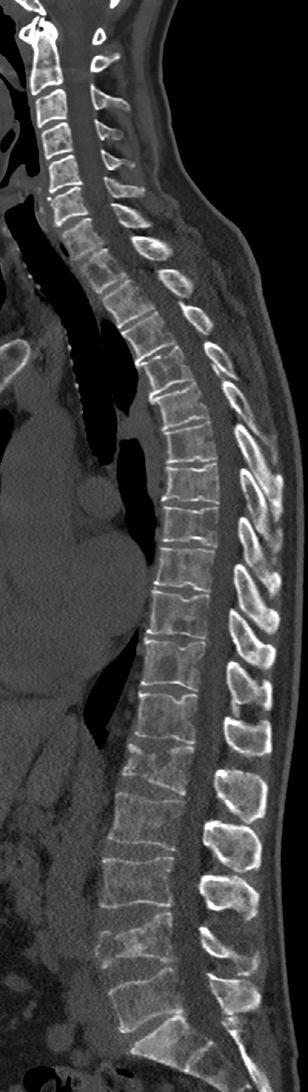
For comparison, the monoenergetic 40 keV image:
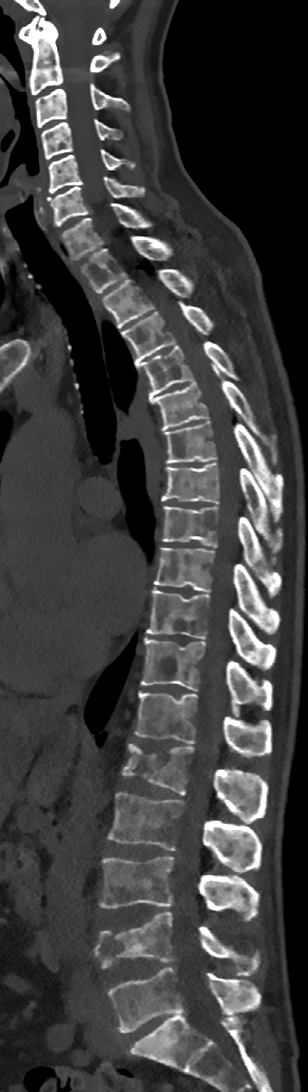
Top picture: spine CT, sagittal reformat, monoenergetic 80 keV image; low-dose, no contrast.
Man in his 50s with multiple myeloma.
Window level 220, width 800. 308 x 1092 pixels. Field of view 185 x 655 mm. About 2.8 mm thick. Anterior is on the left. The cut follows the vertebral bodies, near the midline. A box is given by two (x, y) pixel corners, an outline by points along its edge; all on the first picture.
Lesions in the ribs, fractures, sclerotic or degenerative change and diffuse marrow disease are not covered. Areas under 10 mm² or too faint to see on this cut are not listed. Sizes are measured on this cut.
Levels shown: C1 to L5.
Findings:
6 mm focal osteolytic lesion, at (59, 143)-(65, 149). 13 mm focal osteolytic lesion, seen as 2 separate areas, of which the first was measured, (89, 265)-(107, 280) and (108, 261)-(118, 272). 9 mm focal osteolytic lesion, at (136, 329)-(147, 343). 9 mm focal osteolytic lesion, at (156, 334)-(170, 343). 21 mm focal osteolytic lesion, at (149, 358)-(181, 389). 15 mm focal osteolytic lesion, at (171, 434)-(185, 457). 14 mm focal osteolytic lesion, at (246, 486)-(258, 508). 12 mm focal osteolytic lesion, at (205, 511)-(216, 529). 24 mm focal osteolytic lesion, outline (200, 606) (205, 606) (207, 609) (207, 628) (204, 630) (201, 629) (195, 634) (191, 634) (190, 628) (188, 628) (187, 630) (178, 630) (173, 628) (173, 623) (177, 618) (181, 618) (188, 623) (194, 620) (196, 618) (194, 614) (197, 608). 15 mm focal osteolytic lesion, at (160, 655)-(176, 679). Focal osteolytic lesion, 9 mm, at (170, 722)-(181, 733). Focal osteolytic lesion, 13 mm, seen as 2 separate areas, of which the first was measured, (131, 754)-(151, 774) and (157, 755)-(170, 767). 25 mm focal osteolytic lesion, outline (167, 809) (171, 813) (170, 817) (172, 819) (176, 819) (178, 825) (178, 841) (176, 846) (167, 844) (165, 841) (146, 841) (144, 839) (140, 839) (139, 833) (142, 824) (146, 824) (150, 830) (156, 830) (162, 824) (166, 823) (165, 812). 5 mm focal osteolytic lesion, at (223, 848)-(231, 855). Focal osteolytic lesion, 15 mm, at (108, 885)-(132, 903). Focal osteolytic lesion, 11 mm, at (151, 876)-(164, 890). Focal osteolytic lesion, 16 mm, at (99, 935)-(124, 956). 13 mm focal osteolytic lesion, seen as 2 separate areas, of which the first was measured, (144, 943)-(165, 956) and (156, 924)-(168, 937). 14 mm focal osteolytic lesion, seen as 2 separate areas, of which the first was measured, (165, 973)-(178, 994) and (154, 982)-(162, 991).
Summary: 19 focal osteolytic lesions. The largest measures 25 mm.